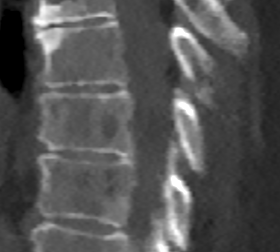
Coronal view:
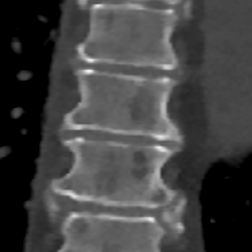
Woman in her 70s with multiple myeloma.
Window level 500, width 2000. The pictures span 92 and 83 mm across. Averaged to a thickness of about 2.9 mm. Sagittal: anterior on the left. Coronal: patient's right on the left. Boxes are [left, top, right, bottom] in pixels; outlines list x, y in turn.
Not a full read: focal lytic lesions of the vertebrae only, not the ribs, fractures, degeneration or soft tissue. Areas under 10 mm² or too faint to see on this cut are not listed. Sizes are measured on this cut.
Two enlarged CT reformats of a vertebra, sagittal then coronal, monoenergetic 40 keV image; low-dose, no contrast.
Region: thoracic spine.
Centered on T7. Neighbors in view: T5, T6, T8 and T9.
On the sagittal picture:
[{"label": "osteolytic lesion", "size": "0.6 x 0.5 cm", "location": "[101, 119, 115, 138]"},
{"label": "osteolytic lesion", "size": "0.6 x 0.4 cm", "location": "[75, 170, 88, 187]"}]
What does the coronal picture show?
[{"label": "osteolytic lesion", "size": "0.7 x 0.4 cm", "location": "[129, 101, 143, 120]"},
{"label": "osteolytic lesion", "size": "0.5 x 0.4 cm", "location": "[134, 152, 145, 165]"}]
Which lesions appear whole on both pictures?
Sagittal [101, 119, 115, 138] matches coronal [129, 101, 143, 120]; AP 5 mm, transverse 5 mm, craniocaudal 6 mm.